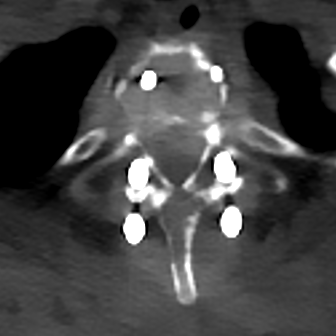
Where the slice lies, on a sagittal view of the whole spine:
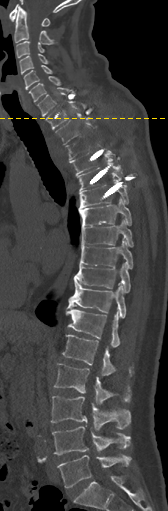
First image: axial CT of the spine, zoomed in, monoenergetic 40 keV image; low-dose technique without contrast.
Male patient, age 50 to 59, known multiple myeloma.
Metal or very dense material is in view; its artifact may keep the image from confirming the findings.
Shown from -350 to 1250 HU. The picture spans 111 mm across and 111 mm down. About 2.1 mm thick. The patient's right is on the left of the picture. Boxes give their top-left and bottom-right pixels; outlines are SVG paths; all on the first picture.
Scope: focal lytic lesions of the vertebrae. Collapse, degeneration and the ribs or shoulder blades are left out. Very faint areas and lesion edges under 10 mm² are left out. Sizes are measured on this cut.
Levels in the slice: T1 and T2.
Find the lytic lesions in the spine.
No focal lytic lesion is marked on this image.